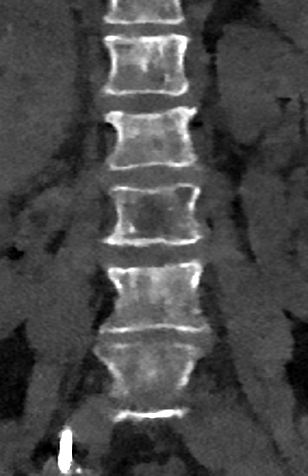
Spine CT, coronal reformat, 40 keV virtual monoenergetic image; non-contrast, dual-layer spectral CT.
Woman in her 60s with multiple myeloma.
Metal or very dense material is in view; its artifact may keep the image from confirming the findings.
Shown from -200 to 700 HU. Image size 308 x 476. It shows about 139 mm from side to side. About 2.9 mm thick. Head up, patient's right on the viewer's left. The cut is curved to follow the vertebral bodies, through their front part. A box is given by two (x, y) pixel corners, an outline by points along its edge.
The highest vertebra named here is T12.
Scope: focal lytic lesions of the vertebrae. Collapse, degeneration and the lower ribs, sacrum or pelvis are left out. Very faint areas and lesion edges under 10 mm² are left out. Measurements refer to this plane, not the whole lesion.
Vertebrae in view: T12 to L5.
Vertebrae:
T12: (104, 0)-(183, 22)
L1: (104, 35)-(188, 94)
L2: (105, 108)-(194, 168)
L3: (106, 184)-(201, 244)
L4: (102, 262)-(205, 331)
L5: (97, 345)-(196, 400)
Lesions:
| Finding | Size | Location |
|---|---|---|
| lytic lesion | 8 mm | (158, 7)-(175, 17) |
| lytic lesion | 8 mm | (115, 45)-(131, 51) |
| lytic lesion | 12 mm | seen as 2 separate areas, of which the first was measured, (146, 62)-(164, 84) and (165, 46)-(177, 65) |
| lytic lesion | 6 mm | (150, 139)-(162, 145) |
| lytic lesion | 5 mm | (173, 140)-(183, 149) |
| lytic lesion | 35 mm | outline (180, 187) (190, 187) (193, 192) (185, 205) (186, 213) (180, 215) (175, 222) (180, 229) (187, 230) (191, 238) (181, 238) (174, 234) (131, 236) (138, 231) (126, 219) (124, 204) (133, 204) (138, 198) (157, 193) (170, 201) (176, 196) (175, 190) |